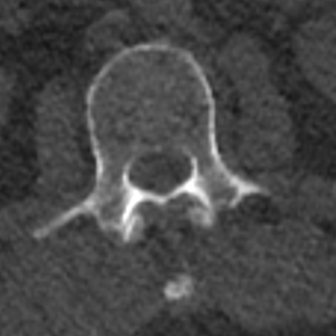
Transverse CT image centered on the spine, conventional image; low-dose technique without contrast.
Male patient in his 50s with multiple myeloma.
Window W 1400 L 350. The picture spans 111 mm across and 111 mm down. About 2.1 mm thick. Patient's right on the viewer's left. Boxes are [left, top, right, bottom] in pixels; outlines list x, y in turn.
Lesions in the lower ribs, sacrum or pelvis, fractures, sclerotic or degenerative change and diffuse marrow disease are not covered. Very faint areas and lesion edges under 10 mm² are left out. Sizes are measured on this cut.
Region: lumbar spine.
The slice cuts parts of L1 and L2.
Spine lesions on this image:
- 9 by 7 mm focal lytic lesion, outline [184, 101, 204, 108, 199, 117, 199, 123, 194, 127, 186, 118, 178, 114, 182, 111].